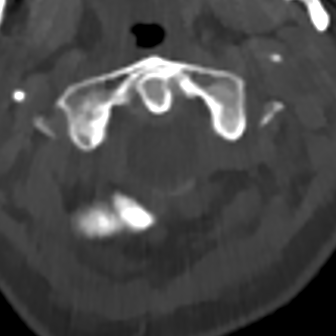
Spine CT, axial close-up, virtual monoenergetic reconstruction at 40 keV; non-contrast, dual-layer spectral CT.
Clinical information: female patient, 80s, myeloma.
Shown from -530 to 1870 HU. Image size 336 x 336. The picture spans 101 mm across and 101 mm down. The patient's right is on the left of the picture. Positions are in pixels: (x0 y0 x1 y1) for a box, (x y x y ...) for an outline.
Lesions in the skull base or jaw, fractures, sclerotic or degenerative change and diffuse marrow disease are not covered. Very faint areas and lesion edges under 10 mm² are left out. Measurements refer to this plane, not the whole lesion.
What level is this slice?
The slice cuts parts of C1 and C2.
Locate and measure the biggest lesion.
No focal lytic lesion is marked on this image.